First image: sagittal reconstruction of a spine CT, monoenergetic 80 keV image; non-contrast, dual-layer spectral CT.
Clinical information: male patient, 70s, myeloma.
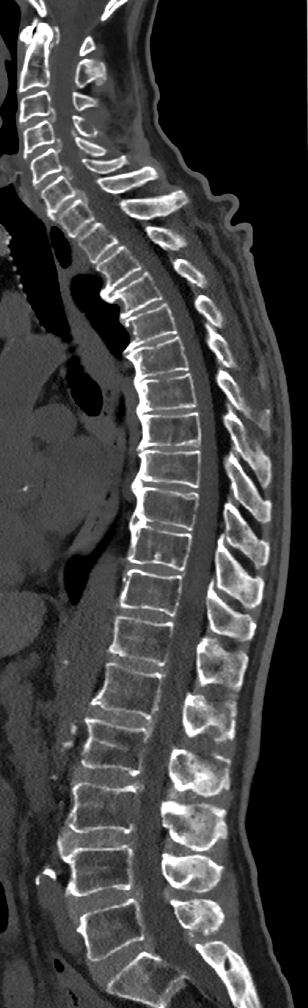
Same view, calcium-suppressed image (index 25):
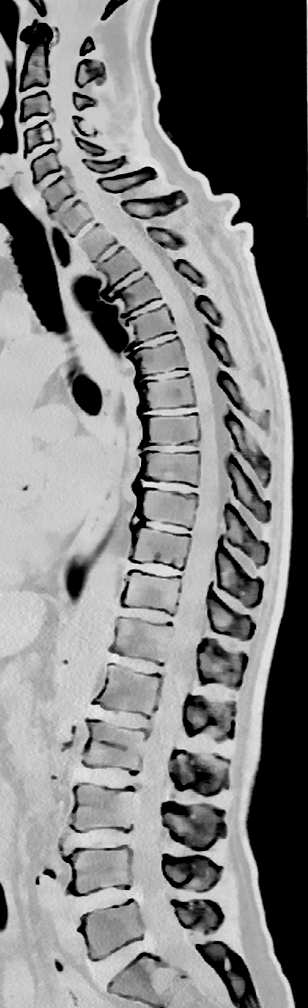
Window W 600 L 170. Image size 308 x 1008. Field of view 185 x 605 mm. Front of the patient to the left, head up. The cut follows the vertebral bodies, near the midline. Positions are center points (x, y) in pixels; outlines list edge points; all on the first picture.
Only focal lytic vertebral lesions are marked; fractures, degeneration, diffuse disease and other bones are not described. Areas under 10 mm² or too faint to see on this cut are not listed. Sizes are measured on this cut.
The image shows C1 to L5.
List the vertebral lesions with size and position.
- Osteolytic lesion, 14 mm, at center (35, 67).
- Osteolytic lesion, 9 mm, at center (45, 104).
- Osteolytic lesion, 10 mm, at center (46, 131).
- Osteolytic lesion, 8 mm, at center (64, 187).
- Osteolytic lesion, 9 mm, at center (82, 211).
- Osteolytic lesion, 16 mm, at center (142, 541).
- Osteolytic lesion, 10 mm, at center (126, 627).
- Osteolytic lesion, 22 mm, at center (125, 809).